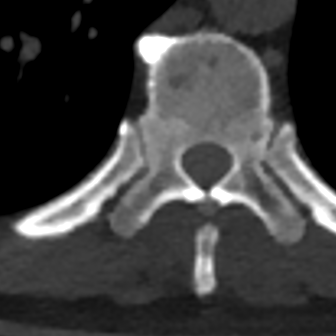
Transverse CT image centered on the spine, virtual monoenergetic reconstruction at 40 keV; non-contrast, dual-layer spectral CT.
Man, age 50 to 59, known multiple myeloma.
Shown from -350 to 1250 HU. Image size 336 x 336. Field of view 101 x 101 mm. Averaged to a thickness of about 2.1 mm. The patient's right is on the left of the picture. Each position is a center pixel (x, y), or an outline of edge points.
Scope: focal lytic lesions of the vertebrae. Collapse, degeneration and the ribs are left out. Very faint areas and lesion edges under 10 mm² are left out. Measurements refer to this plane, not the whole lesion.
Region: thoracic spine.
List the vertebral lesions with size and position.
| Label | Size on this cut | Position |
|---|---|---|
| focal lytic lesion | 6 mm | center (177, 80) |
| focal lytic lesion | 12 mm | outline (251, 172) (262, 181) (263, 188) (271, 196) (271, 208) (264, 208) (248, 189) |